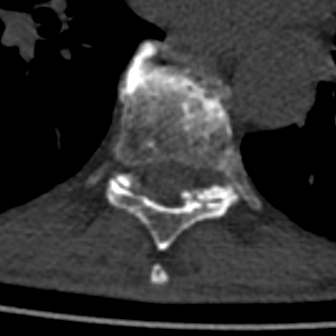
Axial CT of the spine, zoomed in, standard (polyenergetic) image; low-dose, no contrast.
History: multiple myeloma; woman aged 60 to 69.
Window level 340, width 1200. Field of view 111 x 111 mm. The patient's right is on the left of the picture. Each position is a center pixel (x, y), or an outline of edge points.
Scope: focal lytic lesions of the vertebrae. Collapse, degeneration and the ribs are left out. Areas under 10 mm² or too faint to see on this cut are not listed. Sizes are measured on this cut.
Region: thoracic spine.
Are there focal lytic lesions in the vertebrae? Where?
Lytic lesion, 0.8 x 0.4 cm, at center (132, 139).